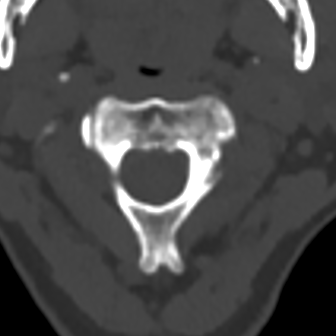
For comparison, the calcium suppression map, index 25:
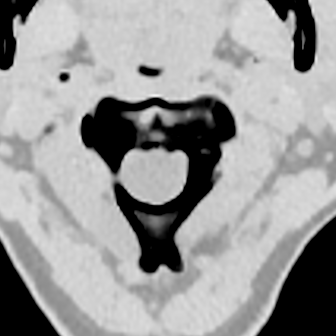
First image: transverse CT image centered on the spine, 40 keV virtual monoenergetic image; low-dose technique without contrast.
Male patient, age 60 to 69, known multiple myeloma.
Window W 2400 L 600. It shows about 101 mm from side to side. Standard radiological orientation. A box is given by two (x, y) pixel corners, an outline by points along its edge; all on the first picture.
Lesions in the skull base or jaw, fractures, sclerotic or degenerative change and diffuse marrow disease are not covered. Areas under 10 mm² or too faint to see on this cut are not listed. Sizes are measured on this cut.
Level: C2.
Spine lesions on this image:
14 x 5 mm focal osteolytic lesion, outline (152, 107) (170, 111) (176, 114) (178, 119) (166, 122) (157, 113) (153, 113) (144, 125) (138, 125) (132, 114).
In all, one focal osteolytic lesion on this image.